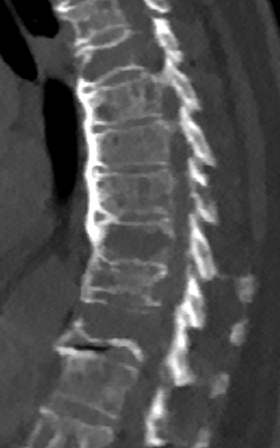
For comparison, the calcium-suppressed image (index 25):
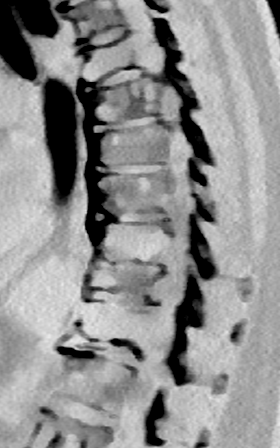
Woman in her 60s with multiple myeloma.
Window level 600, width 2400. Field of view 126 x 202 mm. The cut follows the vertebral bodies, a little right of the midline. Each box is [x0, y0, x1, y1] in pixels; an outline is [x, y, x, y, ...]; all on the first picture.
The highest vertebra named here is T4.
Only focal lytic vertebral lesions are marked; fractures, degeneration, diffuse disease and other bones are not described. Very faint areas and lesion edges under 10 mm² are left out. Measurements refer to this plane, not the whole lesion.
First image: sagittal CT reformat of the spine, monoenergetic 40 keV image; non-contrast, dual-layer spectral CT.
Levels shown: T4 to L1.
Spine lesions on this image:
0.6 x 0.4 cm osteolytic lesion, at [79, 22, 88, 32]. Osteolytic lesion, partly visible, at [97, 0, 110, 10]. 2.9 x 1.2 cm osteolytic lesion, outline [130, 39, 139, 42, 139, 59, 136, 63, 114, 66, 93, 80, 85, 77, 83, 69, 91, 62, 97, 51, 116, 47]. 0.8 x 0.6 cm osteolytic lesion, at [98, 104, 113, 120]. Osteolytic lesion, 0.8 x 0.4 cm, at [146, 84, 154, 101]. Osteolytic lesion, 0.5 x 0.4 cm, at [116, 198, 125, 206]. Osteolytic lesion, 0.8 x 0.5 cm, at [139, 178, 149, 194]. Osteolytic lesion, 0.6 x 0.4 cm, at [157, 194, 167, 204]. Osteolytic lesion, 2.8 x 1.5 cm, outline [117, 226, 141, 228, 147, 233, 155, 233, 159, 230, 166, 236, 165, 243, 146, 260, 132, 256, 120, 256, 115, 249, 105, 245, 105, 238]. Osteolytic lesion, 1.2 x 0.7 cm, at [92, 272, 118, 286]. 2.8 x 1.6 cm osteolytic lesion, outline [93, 303, 120, 307, 127, 313, 138, 315, 140, 320, 136, 337, 92, 337, 83, 329, 87, 323, 81, 311, 84, 305]. Osteolytic lesion, 1.9 x 1.1 cm, outline [105, 359, 116, 359, 119, 361, 115, 364, 118, 367, 127, 370, 127, 374, 130, 378, 123, 380, 123, 375, 114, 374, 110, 375, 105, 382, 94, 385, 89, 377, 92, 372, 103, 371, 103, 361]. Partly visible osteolytic lesion, seen as 2 separate areas, [33, 424, 54, 447] and [64, 433, 78, 447].
Summary: 13 osteolytic lesions.